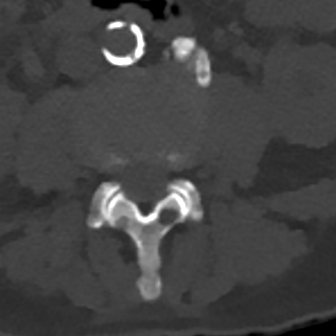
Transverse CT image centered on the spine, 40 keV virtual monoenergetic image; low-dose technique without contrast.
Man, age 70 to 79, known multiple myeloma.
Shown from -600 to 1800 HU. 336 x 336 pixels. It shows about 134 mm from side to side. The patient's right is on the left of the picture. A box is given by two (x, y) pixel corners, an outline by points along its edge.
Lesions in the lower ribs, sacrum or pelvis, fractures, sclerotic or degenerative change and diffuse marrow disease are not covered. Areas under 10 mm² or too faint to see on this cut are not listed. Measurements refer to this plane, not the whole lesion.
Region: lumbar spine.
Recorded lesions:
[{"label": "focal lytic lesion", "size": "5 mm", "location": "(162, 212)-(174, 222)"}]